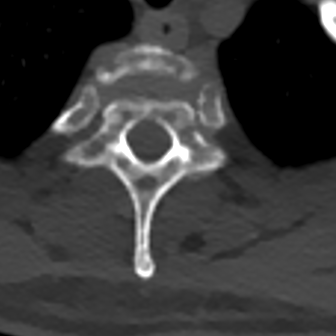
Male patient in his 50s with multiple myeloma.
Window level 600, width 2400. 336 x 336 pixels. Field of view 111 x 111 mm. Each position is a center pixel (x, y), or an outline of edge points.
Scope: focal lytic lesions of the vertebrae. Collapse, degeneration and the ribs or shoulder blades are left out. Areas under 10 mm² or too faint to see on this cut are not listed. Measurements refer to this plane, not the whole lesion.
Transverse CT image centered on the spine, monoenergetic 40 keV image; non-contrast, dual-layer spectral CT.
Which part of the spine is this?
Region: thoracic spine.
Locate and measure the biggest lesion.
0.5 x 0.3 cm lytic lesion, at center (170, 117).